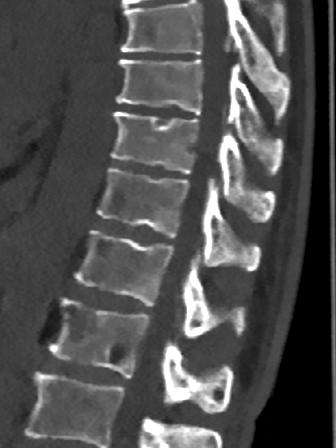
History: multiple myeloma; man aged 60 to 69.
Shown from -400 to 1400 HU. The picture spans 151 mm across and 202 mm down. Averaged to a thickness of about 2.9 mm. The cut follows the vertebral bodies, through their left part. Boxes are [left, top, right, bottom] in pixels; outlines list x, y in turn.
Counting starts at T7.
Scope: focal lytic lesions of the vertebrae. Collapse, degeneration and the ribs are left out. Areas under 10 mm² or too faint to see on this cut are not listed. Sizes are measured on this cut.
Sagittal reconstruction of a spine CT, 40 keV virtual monoenergetic image; low-dose technique without contrast.
Levels shown: T7 to L2.
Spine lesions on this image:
Lytic lesion, 6 mm, at [97, 240, 108, 252].
Lytic lesion, 6 mm, at [70, 332, 82, 340].
Lytic lesion, 11 mm, at [109, 344, 130, 363].